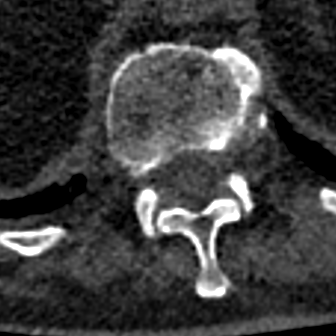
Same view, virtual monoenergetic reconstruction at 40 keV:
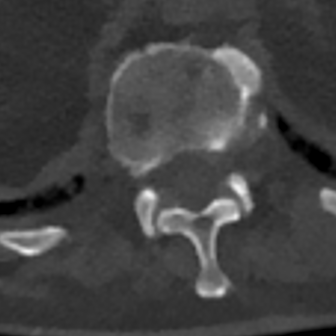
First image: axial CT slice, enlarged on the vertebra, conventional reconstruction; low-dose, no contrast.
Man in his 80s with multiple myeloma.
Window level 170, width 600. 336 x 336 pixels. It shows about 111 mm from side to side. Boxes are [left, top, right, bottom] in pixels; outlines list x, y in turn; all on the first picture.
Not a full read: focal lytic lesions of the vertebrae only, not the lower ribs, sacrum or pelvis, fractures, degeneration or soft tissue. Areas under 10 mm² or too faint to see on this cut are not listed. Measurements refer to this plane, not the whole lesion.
Region: thoracic and lumbar spine.
The vertebra's cross-section is at [107, 43, 260, 234].
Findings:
9 x 7 mm osteolytic lesion, at [128, 111, 149, 136]. Osteolytic lesion, 5 x 4 mm, at [187, 66, 201, 79].
Summary: two osteolytic lesions. Largest: 9 x 7 mm.